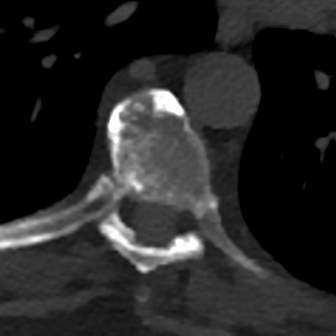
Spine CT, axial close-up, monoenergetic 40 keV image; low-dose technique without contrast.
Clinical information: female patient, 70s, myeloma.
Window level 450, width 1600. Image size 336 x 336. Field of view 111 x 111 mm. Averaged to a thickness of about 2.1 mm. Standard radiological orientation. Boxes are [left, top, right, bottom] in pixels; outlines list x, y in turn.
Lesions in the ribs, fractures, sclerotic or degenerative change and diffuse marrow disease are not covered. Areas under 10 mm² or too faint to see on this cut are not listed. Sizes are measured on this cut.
Region: thoracic spine.
The slice cuts parts of T8 and T9.
T8 lies at [108, 89, 210, 272].
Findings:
Focal osteolytic lesion, 21 mm, outline [139, 112, 154, 117, 172, 114, 182, 120, 188, 147, 177, 150, 178, 138, 176, 136, 163, 136, 160, 128, 145, 130, 133, 124, 131, 121, 138, 118].